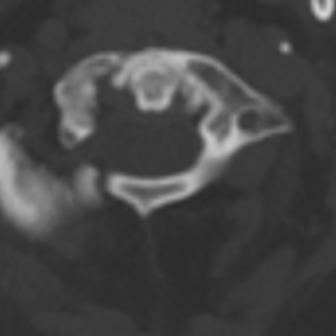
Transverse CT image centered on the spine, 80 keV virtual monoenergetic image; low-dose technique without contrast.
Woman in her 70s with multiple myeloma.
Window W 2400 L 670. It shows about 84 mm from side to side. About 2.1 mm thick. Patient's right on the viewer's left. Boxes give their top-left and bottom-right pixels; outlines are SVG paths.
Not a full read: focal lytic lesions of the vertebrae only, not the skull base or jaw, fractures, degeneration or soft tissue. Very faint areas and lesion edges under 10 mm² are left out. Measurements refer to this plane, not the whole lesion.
Levels in the slice: C1 and C2.
C1 lies at x1=53 y1=47 x2=291 y2=214.
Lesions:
No focal lytic lesion is marked on this image.